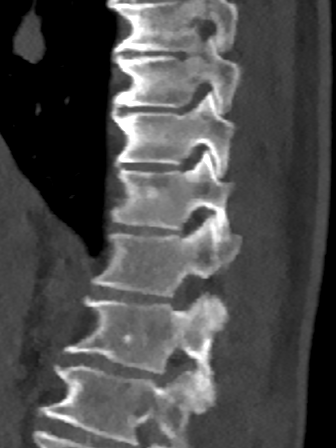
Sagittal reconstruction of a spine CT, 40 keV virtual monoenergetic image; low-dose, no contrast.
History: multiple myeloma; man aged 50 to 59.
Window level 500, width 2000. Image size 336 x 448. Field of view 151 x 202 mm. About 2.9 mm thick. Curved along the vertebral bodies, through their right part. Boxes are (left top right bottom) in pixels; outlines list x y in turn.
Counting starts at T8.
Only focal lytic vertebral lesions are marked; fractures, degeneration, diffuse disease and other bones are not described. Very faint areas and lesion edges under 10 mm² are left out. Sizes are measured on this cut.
The image shows T8 to L3.
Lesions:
Lytic lesion, 10 mm, at (152 62 174 68). 4 mm lytic lesion, at (167 93 176 100). Lytic lesion, 8 mm, at (152 179 168 186). 7 mm lytic lesion, at (197 251 211 264).
In all, four lytic lesions on this image. Largest: 10 mm.